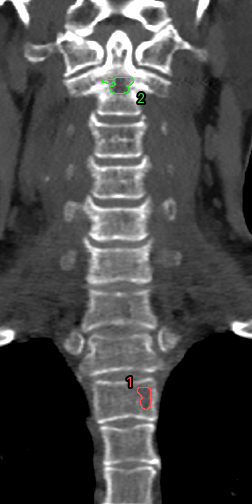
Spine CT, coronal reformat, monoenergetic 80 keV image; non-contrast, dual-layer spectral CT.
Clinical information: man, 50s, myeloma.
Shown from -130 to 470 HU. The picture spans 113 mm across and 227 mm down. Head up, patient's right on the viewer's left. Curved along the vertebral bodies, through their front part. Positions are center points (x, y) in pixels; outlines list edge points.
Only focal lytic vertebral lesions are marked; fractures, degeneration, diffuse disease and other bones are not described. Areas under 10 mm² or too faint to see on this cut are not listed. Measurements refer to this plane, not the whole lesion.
Levels shown: C1 to T4.
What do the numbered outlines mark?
1. Lytic lesion, 10 by 5 mm, at center (143, 398).
2. Lytic lesion, 13 by 7 mm, at center (117, 85).